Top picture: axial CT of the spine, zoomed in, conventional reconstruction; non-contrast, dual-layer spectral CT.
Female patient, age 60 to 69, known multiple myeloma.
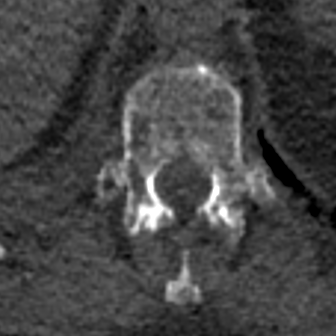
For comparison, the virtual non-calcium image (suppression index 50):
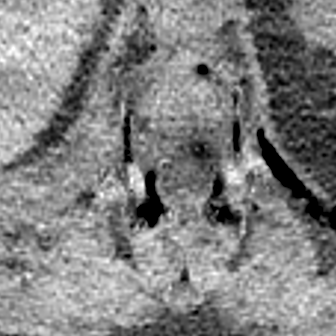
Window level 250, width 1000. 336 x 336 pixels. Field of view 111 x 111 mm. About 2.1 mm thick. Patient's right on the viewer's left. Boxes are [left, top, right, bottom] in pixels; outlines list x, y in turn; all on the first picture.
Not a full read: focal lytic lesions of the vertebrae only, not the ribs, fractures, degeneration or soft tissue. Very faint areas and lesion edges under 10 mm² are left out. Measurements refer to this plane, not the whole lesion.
Region: thoracic spine.
Levels in the slice: T11 and T12.
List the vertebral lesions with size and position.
[{"label": "focal osteolytic lesion", "size": "11 mm", "location": "outline [135, 118, 145, 121, 150, 129, 146, 144, 136, 150, 130, 145, 133, 140]"},
{"label": "focal osteolytic lesion", "size": "10 mm", "location": "outline [131, 166, 138, 167, 138, 172, 144, 182, 143, 194, 140, 194, 130, 183]"},
{"label": "focal osteolytic lesion", "size": "6 mm", "location": "[207, 109, 223, 120]"}]